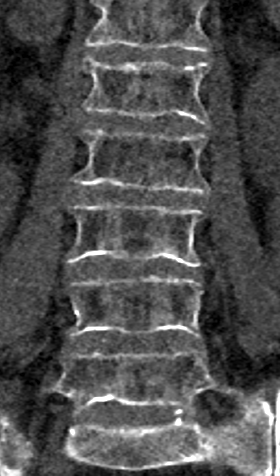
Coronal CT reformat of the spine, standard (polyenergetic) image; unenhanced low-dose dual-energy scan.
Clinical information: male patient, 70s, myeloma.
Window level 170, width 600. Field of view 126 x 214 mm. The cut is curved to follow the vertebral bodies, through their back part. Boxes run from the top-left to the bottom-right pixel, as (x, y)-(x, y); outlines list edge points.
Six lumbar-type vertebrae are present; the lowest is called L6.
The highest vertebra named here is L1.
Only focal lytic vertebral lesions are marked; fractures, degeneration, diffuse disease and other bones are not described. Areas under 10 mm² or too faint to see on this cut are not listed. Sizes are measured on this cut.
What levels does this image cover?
Vertebrae in view: L1 to L6.
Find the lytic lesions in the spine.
Partly shown lytic lesion, at (110, 0)-(123, 11).
10 by 5 mm lytic lesion, at (170, 23)-(188, 38).
13 by 10 mm lytic lesion, at (106, 70)-(130, 93).
8 by 4 mm lytic lesion, at (175, 77)-(192, 85).
14 by 11 mm lytic lesion, outline (182, 143) (188, 143) (191, 148) (188, 155) (193, 159) (193, 167) (188, 170) (184, 161) (178, 158) (165, 158) (167, 152) (172, 151) (179, 153) (182, 148).
20 by 12 mm lytic lesion, in 3 parts (size of the first), (122, 211)-(148, 252), (79, 219)-(99, 251) and (172, 216)-(190, 239).
15 by 10 mm lytic lesion, at (81, 287)-(106, 320).
19 by 13 mm lytic lesion, outline (128, 291) (135, 294) (149, 294) (148, 299) (152, 301) (151, 305) (148, 307) (149, 317) (146, 317) (146, 309) (142, 304) (137, 306) (139, 311) (137, 317) (139, 320) (134, 322) (136, 325) (132, 327) (133, 330) (130, 330) (128, 324) (131, 322) (130, 320) (134, 315) (129, 312) (124, 312) (124, 308) (128, 305) (124, 302) (124, 297).
9 by 5 mm lytic lesion, at (172, 299)-(182, 317).
7 by 5 mm lytic lesion, at (76, 359)-(87, 372).
11 by 8 mm lytic lesion, at (127, 373)-(145, 396).
14 by 7 mm lytic lesion, at (172, 357)-(193, 384).